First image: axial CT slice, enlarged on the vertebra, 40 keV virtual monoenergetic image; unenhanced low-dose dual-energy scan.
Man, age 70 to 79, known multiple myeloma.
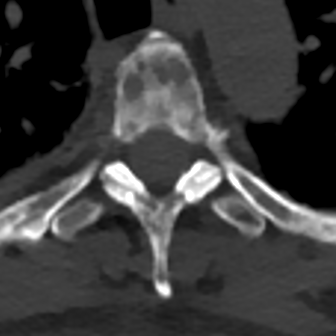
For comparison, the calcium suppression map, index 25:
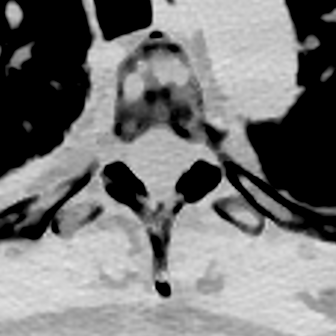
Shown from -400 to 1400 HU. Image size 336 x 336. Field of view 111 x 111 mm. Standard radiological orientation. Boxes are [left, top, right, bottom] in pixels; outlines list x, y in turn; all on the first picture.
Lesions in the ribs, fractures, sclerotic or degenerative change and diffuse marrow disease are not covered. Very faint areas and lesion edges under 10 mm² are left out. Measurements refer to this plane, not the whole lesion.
The slice lies in the thoracic spine.
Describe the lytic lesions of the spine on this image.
Osteolytic lesion, 9 by 7 mm, at [123, 73, 143, 99].
Osteolytic lesion, 12 by 8 mm, at [153, 59, 187, 84].